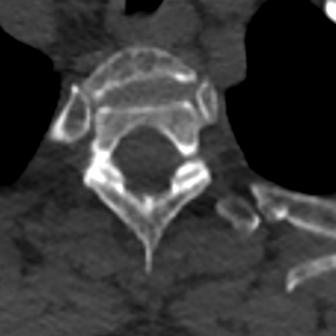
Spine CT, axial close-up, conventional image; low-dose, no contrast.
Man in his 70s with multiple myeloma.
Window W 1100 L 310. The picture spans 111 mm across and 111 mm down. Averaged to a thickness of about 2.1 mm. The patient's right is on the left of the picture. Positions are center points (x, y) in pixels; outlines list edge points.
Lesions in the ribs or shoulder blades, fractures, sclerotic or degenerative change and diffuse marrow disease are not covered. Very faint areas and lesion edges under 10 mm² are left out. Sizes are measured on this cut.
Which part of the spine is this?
Region: thoracic spine.
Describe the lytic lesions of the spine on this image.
- Lytic lesion, 5 mm, at center (145, 61).